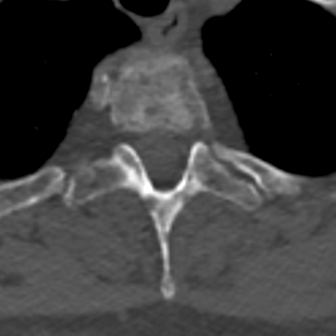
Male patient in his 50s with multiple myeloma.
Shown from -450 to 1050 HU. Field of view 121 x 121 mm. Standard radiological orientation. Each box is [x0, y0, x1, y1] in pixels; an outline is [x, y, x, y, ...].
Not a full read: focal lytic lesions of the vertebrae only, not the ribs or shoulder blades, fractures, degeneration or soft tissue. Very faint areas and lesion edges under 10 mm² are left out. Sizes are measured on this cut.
Axial CT of the spine, zoomed in, conventional reconstruction; unenhanced low-dose dual-energy scan.
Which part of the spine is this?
Region: thoracic spine.
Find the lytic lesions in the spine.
- Osteolytic lesion, 11 mm, seen as 2 separate areas, of which the first was measured, outline [189, 104, 197, 105, 200, 108, 198, 113, 203, 119, 203, 130, 201, 131, 191, 130, 193, 116, 188, 110, 187, 105] and [180, 75, 194, 100].